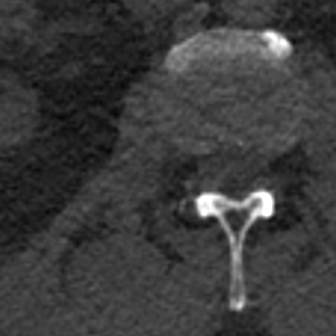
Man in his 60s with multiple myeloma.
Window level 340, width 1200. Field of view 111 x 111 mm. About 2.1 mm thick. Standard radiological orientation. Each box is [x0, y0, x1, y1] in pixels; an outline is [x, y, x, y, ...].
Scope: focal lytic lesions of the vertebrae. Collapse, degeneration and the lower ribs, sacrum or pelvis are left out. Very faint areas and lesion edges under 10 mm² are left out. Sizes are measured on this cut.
Spine CT, axial close-up, conventional image; low-dose technique without contrast.
Region: lumbar spine.
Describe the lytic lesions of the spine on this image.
No lytic lesion is recorded on this cut.